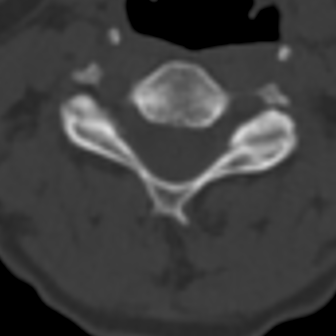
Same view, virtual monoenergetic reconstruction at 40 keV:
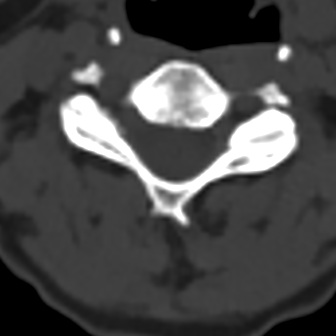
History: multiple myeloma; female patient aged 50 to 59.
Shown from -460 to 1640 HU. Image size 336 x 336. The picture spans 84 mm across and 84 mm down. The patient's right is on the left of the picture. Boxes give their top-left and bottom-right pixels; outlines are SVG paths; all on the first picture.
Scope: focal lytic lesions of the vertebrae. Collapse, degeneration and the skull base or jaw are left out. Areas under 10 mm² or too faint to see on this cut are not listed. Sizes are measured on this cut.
Top picture: spine CT, axial close-up, conventional reconstruction; low-dose, no contrast.
The slice lies in the cervical spine.
Vertebra: x1=60 y1=60 x2=297 y2=223.
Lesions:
No lytic lesion is recorded on this cut.